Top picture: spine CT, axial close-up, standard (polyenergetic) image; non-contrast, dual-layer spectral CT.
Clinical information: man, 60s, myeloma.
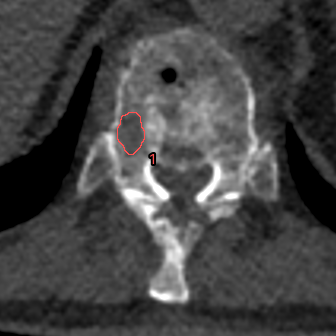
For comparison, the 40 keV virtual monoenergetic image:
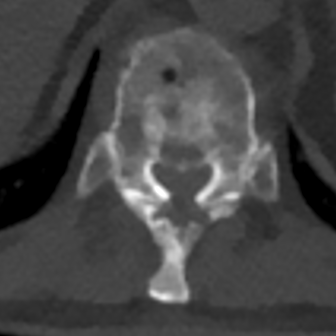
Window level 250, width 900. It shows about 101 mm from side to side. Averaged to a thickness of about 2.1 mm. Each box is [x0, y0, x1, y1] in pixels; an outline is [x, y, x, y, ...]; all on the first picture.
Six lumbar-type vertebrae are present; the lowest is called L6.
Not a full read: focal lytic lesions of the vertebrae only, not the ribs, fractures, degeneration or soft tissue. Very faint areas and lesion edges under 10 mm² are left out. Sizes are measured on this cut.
Region: thoracic spine.
Levels in the slice: T11 and T12.
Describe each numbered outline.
1. Focal osteolytic lesion, 12 by 8 mm, outline [129, 113, 135, 113, 139, 117, 143, 131, 143, 138, 132, 153, 125, 149, 118, 138, 122, 117]; about 70 HU inside.